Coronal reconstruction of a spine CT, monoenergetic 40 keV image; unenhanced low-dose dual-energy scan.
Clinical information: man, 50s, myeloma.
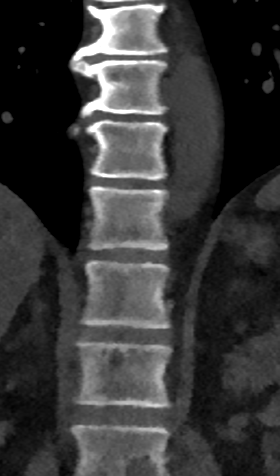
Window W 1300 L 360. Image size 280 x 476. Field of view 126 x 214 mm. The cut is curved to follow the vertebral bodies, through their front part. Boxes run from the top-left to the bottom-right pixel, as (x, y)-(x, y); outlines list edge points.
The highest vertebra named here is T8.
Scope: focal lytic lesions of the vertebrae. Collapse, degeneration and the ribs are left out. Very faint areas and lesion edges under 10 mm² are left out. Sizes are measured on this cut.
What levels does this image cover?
Levels shown: T8 to L2.
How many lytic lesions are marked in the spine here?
Two focal lytic lesions.
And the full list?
- 11 x 9 mm focal lytic lesion, at (100, 349)-(123, 370).
- Partly shown focal lytic lesion, at (126, 456)-(158, 475).